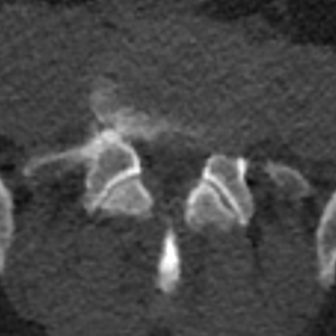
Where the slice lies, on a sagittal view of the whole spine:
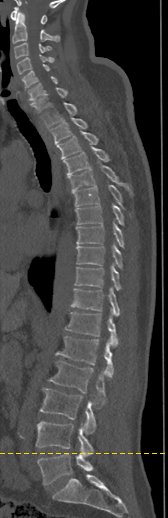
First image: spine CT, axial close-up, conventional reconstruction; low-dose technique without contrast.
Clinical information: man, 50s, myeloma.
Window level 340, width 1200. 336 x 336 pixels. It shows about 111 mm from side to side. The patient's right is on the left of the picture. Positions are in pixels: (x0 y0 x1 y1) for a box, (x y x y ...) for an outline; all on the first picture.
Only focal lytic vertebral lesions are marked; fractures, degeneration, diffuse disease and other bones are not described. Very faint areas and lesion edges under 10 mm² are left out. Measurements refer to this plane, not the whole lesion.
The slice cuts parts of L4 and L5.
Vertebra: (25 87 308 290).
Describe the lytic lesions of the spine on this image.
No focal lytic lesion is marked on this image.